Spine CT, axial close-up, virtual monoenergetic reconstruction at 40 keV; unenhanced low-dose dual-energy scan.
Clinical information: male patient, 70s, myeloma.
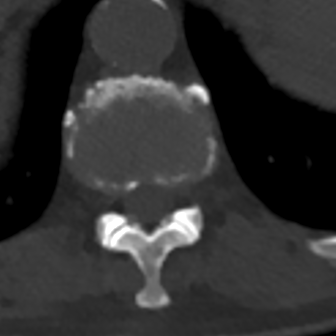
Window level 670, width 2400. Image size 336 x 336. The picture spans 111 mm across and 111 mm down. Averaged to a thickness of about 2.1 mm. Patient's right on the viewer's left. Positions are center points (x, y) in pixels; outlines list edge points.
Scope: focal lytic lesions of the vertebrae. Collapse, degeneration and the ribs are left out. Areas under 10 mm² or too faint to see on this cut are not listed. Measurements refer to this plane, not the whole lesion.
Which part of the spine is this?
Thoracic spine.
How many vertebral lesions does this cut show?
No focal lytic lesion is marked on this image.